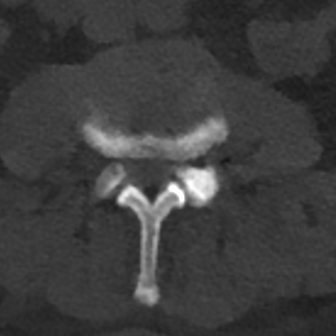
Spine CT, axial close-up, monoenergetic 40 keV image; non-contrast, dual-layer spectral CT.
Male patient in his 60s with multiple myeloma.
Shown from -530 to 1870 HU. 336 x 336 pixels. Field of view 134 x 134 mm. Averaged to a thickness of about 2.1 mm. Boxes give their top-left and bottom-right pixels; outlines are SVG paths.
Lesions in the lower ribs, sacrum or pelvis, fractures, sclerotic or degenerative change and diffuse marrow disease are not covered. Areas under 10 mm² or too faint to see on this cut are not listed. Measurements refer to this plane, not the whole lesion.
The slice lies in the lumbar spine.
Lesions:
No focal lytic lesion is marked on this image.